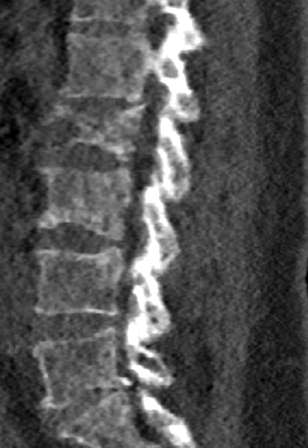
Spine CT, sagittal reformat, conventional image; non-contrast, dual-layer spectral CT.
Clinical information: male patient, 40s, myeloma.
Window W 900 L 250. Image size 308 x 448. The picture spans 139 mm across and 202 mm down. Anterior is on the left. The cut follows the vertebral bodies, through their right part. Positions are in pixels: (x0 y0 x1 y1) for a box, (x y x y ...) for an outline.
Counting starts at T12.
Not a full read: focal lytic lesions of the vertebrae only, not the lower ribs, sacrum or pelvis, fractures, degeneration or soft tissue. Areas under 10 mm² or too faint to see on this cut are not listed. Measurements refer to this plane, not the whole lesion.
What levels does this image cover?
Vertebrae in view: T12 to L5.
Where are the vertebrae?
T12: (70 0 203 50)
L1: (61 28 199 121)
L2: (52 104 190 201)
L3: (39 168 179 272)
L4: (35 248 169 341)
L5: (33 319 172 407)
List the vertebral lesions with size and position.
- Focal lytic lesion, 8 x 6 mm, at (80 5 95 17).
- Focal lytic lesion, 7 x 3 mm, seen as 2 separate areas, of which the first was measured, (102 75 116 82) and (122 70 131 77).
- Focal lytic lesion, 11 x 9 mm, seen as 2 separate areas, of which the first was measured, outline (60 121 73 122 79 126 80 131 77 136 62 141 59 138 59 133 62 129) and (94 120 103 129); mean about 10 HU.
- Focal lytic lesion, 5 x 2 mm, at (104 219 108 230).
- Focal lytic lesion, 12 x 10 mm, outline (89 341 97 343 95 347 95 360 97 364 87 364 76 355 77 347); mean about 50 HU.